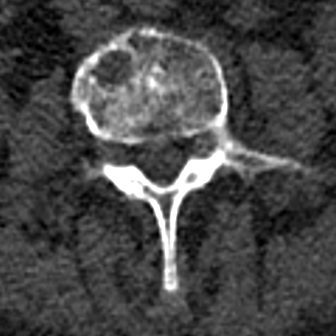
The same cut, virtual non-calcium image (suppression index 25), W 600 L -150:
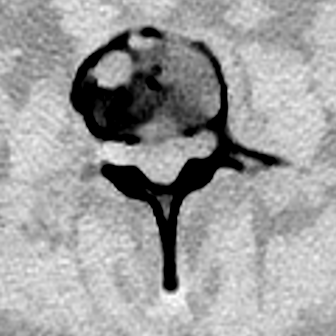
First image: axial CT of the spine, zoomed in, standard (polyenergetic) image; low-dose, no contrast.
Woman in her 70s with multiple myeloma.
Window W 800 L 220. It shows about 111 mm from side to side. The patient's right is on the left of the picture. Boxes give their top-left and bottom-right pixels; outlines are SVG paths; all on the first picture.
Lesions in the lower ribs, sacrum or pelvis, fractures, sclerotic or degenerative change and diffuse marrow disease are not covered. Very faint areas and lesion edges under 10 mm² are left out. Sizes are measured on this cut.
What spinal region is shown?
Region: lumbar spine.
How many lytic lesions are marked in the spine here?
One focal osteolytic lesion.
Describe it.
- Focal osteolytic lesion, 15 x 10 mm, seen as 2 separate areas, of which the first was measured, x1=89 y1=51 x2=130 y2=86 and x1=129 y1=36 x2=158 y2=46; attenuation near 20 HU.